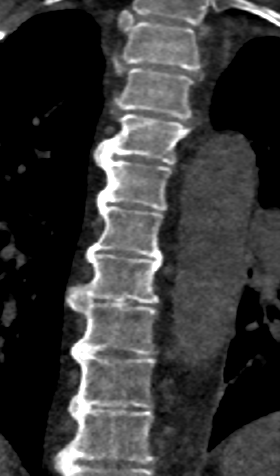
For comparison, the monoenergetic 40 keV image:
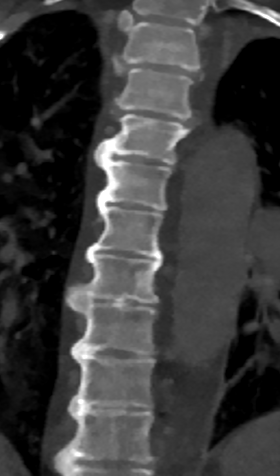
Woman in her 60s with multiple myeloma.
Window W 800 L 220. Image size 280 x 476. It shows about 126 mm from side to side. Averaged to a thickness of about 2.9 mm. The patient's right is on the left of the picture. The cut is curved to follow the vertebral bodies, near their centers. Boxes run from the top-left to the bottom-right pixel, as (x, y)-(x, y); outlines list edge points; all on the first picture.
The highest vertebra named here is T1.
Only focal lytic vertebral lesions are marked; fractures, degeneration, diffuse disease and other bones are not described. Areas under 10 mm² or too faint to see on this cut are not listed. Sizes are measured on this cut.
First image: coronal CT reformat of the spine, conventional image; low-dose technique without contrast.
Vertebrae in view: T1 to T11.
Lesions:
- Partly shown focal osteolytic lesion, at (183, 0)-(204, 16); about 100 HU inside.
- 8 by 5 mm focal osteolytic lesion, at (125, 311)-(140, 322).